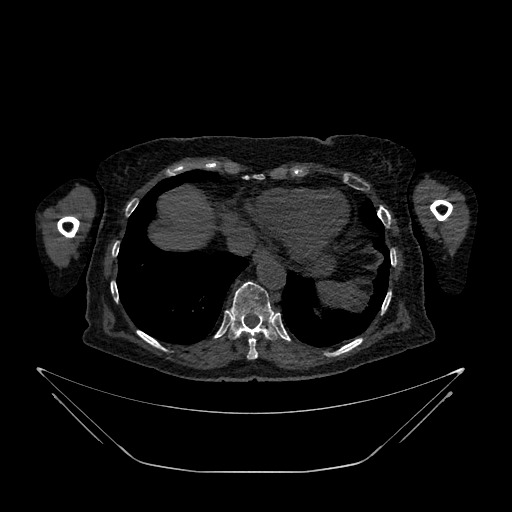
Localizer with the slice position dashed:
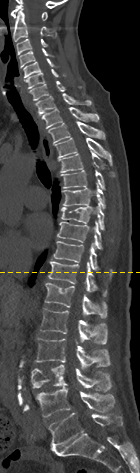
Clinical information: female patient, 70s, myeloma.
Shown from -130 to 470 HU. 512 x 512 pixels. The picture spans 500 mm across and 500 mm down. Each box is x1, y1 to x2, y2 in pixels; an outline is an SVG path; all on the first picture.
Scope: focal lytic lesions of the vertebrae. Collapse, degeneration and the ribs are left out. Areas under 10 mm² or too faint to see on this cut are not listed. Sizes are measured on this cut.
Top picture: CT, axial slice, full field of view, conventional reconstruction; low-dose, no contrast.
The slice cuts parts of T10 and T11.
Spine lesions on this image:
Osteolytic lesion, 6 by 5 mm, at x1=248 y1=284 x2=253 y2=288.
Osteolytic lesion, 15 by 9 mm, at x1=258 y1=291 x2=266 y2=305.
Osteolytic lesion, 9 by 6 mm, at x1=262 y1=321 x2=269 y2=328.